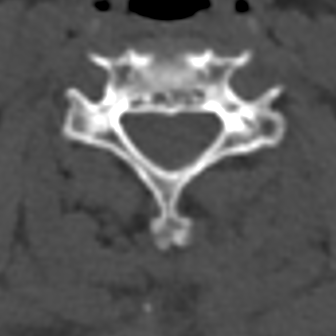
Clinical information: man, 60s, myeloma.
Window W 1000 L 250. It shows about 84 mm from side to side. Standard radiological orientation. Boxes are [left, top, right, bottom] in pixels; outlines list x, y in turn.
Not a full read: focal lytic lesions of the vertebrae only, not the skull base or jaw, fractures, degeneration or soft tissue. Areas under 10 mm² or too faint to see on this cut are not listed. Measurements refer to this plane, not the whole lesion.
Transverse CT image centered on the spine, conventional reconstruction; non-contrast, dual-layer spectral CT.
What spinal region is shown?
Region: cervical spine.
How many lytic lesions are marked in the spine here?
One lytic lesion.
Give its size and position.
Lytic lesion, 5 x 4 mm, at [115, 66, 130, 84].